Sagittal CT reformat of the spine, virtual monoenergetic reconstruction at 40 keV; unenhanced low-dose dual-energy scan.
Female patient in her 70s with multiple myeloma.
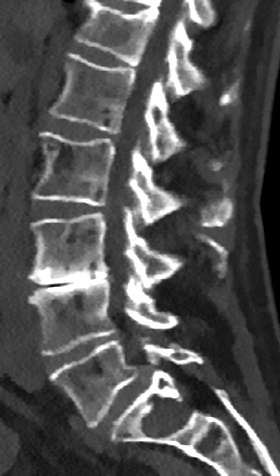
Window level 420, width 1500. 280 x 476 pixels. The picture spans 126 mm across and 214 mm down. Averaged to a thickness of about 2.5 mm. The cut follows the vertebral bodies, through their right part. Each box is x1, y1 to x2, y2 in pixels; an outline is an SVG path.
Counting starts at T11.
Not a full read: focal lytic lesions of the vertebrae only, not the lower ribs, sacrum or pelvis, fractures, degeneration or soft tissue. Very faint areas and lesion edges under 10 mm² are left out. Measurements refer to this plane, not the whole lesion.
The image shows T11 to L5.
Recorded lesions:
Focal osteolytic lesion, 14 mm, at x1=53 y1=144 x2=73 y2=172.
Focal osteolytic lesion, 14 mm, outline M74 224L78 225L75 230V234L78 237L88 229L94 230L96 233L94 235V243H83L78 237L74 240L73 245L67 243L66 240L72 231V225Z.
Focal osteolytic lesion, 8 mm, at x1=74 y1=294 x2=82 y2=311.
Focal osteolytic lesion, 7 mm, at x1=71 y1=379 x2=84 y2=389.
Focal osteolytic lesion, 6 mm, at x1=94 y1=363 x2=101 y2=373.